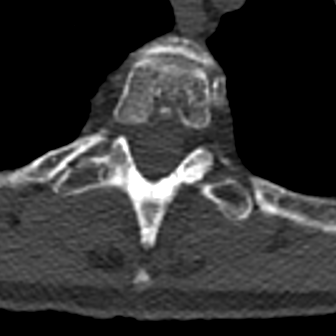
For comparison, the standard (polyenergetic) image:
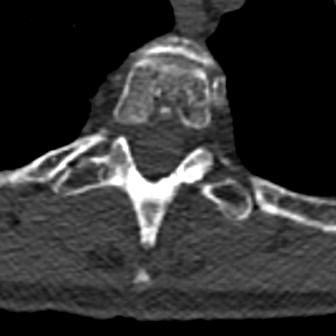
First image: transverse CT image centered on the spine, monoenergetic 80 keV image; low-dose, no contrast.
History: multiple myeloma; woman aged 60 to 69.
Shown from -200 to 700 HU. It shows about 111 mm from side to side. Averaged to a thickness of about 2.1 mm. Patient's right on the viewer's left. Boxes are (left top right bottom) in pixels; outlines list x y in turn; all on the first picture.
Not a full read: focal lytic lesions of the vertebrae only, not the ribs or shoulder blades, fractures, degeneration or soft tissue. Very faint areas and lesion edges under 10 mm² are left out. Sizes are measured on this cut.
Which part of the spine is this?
The slice lies in the thoracic spine.
The slice cuts parts of T1, T2 and T3.
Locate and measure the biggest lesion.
14 x 9 mm focal lytic lesion, outline (180 90 185 91 185 101 192 104 195 109 188 117 184 116 179 109 173 113 165 105 156 110 153 105 154 98 164 93 169 100 174 100 181 95).
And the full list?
- 14 x 9 mm focal lytic lesion, outline (180 90 185 91 185 101 192 104 195 109 188 117 184 116 179 109 173 113 165 105 156 110 153 105 154 98 164 93 169 100 174 100 181 95).
- 8 x 4 mm focal lytic lesion, at (216 188 239 199).